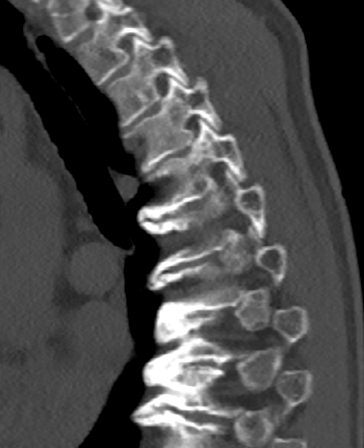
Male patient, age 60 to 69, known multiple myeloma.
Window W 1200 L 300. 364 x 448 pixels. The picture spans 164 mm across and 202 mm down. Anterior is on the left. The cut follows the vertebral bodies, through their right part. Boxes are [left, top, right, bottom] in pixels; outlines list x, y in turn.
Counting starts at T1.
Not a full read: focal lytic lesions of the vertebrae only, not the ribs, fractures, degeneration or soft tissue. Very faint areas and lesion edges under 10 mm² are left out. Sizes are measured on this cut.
Sagittal CT reformat of the spine, virtual monoenergetic reconstruction at 80 keV; low-dose, no contrast.
Levels shown: T1 to T10.
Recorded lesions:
Lytic lesion, 9 x 4 mm, at [101, 48, 115, 61]. Lytic lesion, 5 x 4 mm, at [194, 92, 202, 103].
Summary: two lytic lesions. The largest measures 9 x 4 mm.